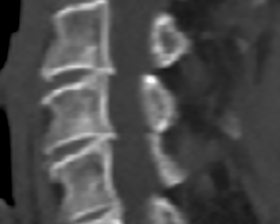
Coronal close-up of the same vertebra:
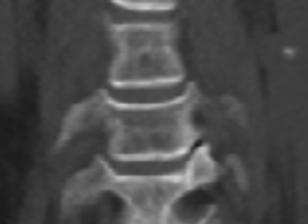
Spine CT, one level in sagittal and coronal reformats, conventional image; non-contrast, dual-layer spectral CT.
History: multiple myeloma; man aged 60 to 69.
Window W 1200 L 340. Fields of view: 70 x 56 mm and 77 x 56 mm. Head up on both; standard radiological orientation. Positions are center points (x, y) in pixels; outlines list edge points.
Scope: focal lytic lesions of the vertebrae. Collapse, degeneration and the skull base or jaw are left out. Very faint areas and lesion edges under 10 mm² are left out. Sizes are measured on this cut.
The pictures show the cervical spine.
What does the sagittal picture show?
No focal lytic lesion is marked on this image.
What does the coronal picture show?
No lytic lesion was outlined on this cut.